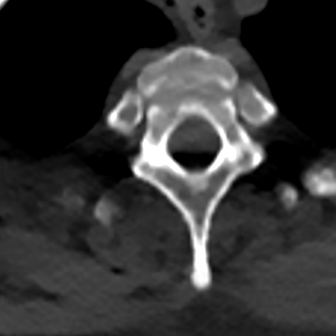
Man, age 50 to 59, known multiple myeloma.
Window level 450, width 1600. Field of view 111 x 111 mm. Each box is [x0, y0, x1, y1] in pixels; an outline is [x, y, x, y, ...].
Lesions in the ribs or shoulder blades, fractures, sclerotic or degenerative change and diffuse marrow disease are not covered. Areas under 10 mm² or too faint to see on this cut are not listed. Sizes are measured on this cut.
Spine CT, axial close-up, monoenergetic 40 keV image; low-dose technique without contrast.
Thoracic spine.
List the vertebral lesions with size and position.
No focal lytic lesion is marked on this image.